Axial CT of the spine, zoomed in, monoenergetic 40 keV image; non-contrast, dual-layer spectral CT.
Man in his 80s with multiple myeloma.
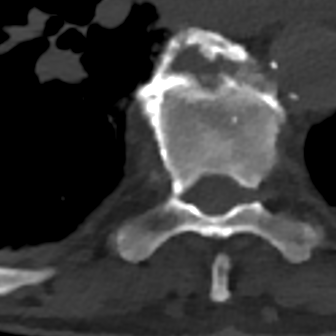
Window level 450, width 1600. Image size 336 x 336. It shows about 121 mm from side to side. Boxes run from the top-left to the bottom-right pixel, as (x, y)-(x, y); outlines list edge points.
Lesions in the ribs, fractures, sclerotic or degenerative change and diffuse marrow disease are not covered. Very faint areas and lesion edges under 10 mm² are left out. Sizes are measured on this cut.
The slice lies in the thoracic spine.
Vertebra: (120, 30)-(309, 260).
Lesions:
No focal lytic lesion is marked on this image.